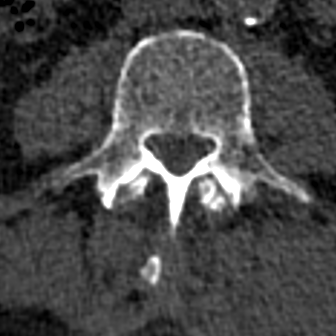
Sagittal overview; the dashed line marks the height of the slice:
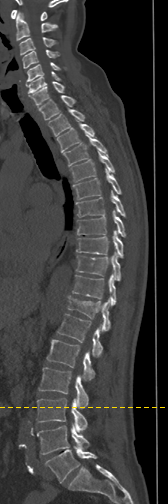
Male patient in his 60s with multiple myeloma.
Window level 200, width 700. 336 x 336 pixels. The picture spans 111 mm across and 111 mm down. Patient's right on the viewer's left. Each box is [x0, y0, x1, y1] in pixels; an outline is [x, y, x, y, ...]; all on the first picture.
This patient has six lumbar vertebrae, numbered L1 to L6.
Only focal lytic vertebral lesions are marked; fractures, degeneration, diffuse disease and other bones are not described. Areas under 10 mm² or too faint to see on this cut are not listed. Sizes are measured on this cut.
First image: transverse CT image centered on the spine, standard (polyenergetic) image; low-dose technique without contrast.
The slice cuts parts of L3 and L4.
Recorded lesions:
No lytic lesion is recorded on this cut.